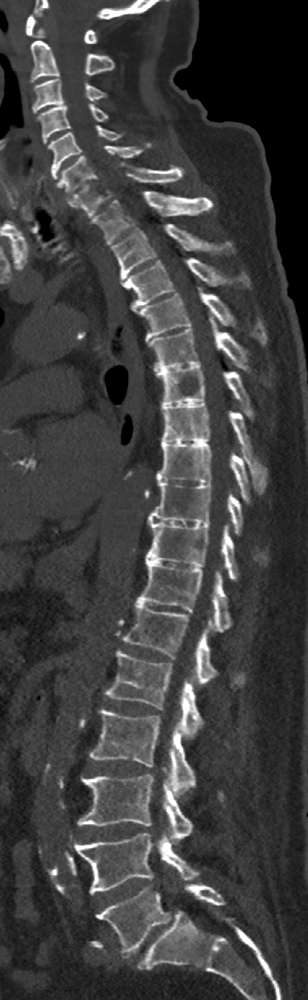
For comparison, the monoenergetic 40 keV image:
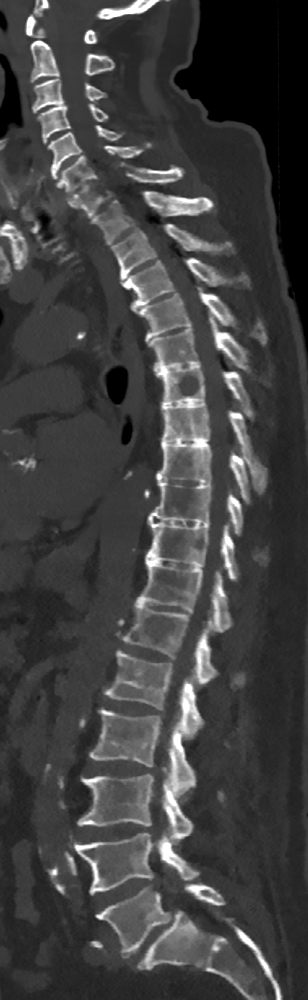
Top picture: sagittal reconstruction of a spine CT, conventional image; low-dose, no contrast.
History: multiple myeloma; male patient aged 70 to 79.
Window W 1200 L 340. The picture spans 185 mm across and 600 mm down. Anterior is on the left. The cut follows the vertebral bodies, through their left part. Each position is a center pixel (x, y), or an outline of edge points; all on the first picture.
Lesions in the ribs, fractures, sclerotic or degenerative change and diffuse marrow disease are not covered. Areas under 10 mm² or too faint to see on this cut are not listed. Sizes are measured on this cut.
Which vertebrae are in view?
Vertebrae in view: C1 to L5.
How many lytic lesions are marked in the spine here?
Ten osteolytic lesions.
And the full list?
9 mm osteolytic lesion, at center (62, 117).
8 mm osteolytic lesion, at center (85, 168).
14 mm osteolytic lesion, at center (96, 188); attenuation near 30 HU.
4 mm osteolytic lesion, at center (129, 244).
13 mm osteolytic lesion, outline (185, 375) (190, 375) (197, 379) (198, 388) (193, 394) (182, 394) (180, 391) (178, 384) (182, 377); attenuation near 50 HU.
21 mm osteolytic lesion, outline (172, 488) (178, 489) (180, 491) (186, 488) (189, 488) (191, 490) (190, 496) (192, 499) (187, 501) (187, 508) (183, 513) (181, 513) (175, 506) (169, 506) (167, 508) (169, 514) (167, 514) (165, 510) (165, 505) (170, 502) (173, 495) (172, 492) (174, 491); attenuation near 60 HU.
18 mm osteolytic lesion, outline (175, 533) (180, 534) (182, 536) (182, 538) (176, 544) (176, 551) (179, 554) (174, 557) (162, 557) (163, 539) (167, 537) (172, 539); attenuation near 90 HU.
7 mm osteolytic lesion, at center (199, 543).
12 mm osteolytic lesion, at center (166, 577); attenuation near 80 HU.
7 mm osteolytic lesion, at center (134, 636).